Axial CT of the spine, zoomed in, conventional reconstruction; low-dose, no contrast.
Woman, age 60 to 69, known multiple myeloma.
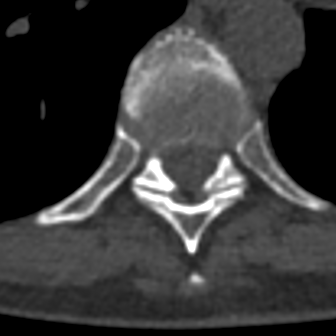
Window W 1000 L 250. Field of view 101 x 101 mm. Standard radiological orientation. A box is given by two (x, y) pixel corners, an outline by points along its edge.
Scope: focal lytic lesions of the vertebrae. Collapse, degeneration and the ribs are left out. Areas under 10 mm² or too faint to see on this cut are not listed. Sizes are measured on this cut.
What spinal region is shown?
Region: thoracic spine.
Levels in the slice: T9 and T10.
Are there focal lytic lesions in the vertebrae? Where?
No lytic lesion was outlined on this cut.